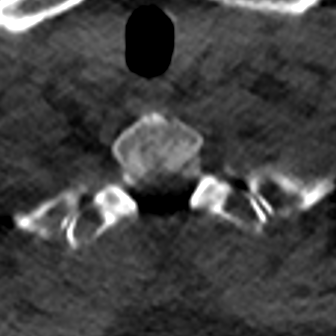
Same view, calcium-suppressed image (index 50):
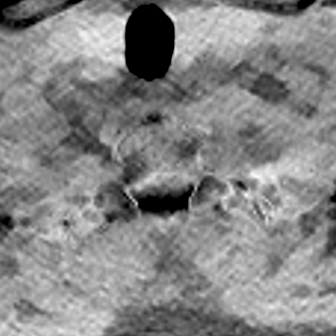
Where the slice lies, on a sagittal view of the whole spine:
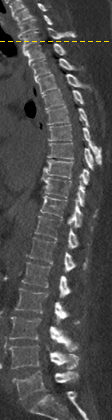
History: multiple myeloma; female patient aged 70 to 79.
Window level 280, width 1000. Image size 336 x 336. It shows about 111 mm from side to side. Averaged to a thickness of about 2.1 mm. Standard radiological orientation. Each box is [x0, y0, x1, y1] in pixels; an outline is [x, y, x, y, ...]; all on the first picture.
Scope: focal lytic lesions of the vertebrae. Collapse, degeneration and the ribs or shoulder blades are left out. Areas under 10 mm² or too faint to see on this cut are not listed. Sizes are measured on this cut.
First image: spine CT, axial close-up, conventional image; unenhanced low-dose dual-energy scan.
The slice cuts parts of C7 and T1.
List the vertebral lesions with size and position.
No focal lytic lesion is marked on this image.